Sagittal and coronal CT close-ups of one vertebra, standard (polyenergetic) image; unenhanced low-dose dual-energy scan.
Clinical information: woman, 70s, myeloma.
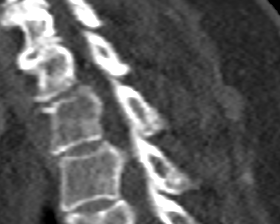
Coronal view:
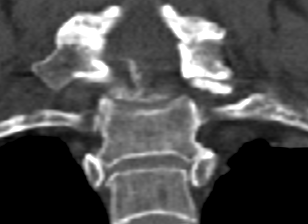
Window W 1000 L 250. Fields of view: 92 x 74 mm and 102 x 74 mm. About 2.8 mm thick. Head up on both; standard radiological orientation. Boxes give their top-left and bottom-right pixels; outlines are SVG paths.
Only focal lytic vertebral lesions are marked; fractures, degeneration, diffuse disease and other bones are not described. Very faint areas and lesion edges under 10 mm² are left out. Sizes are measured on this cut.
Region: cervical and thoracic spine.
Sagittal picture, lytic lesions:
Focal osteolytic lesion, 0.5 x 0.3 cm, at x1=155 y1=161 x2=166 y2=174.
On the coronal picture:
- Focal osteolytic lesion, 0.6 x 0.3 cm, at x1=170 y1=108 x2=185 y2=118.
- Focal osteolytic lesion, 0.4 x 0.3 cm, at x1=158 y1=189 x2=166 y2=201.